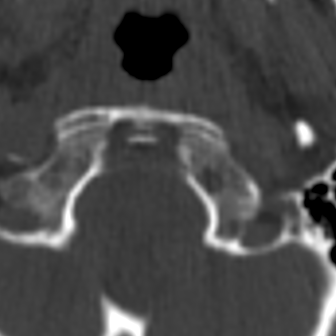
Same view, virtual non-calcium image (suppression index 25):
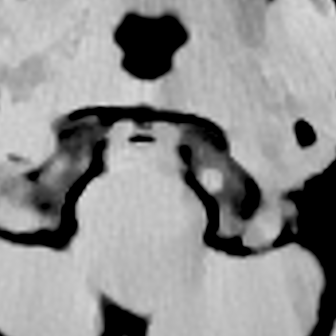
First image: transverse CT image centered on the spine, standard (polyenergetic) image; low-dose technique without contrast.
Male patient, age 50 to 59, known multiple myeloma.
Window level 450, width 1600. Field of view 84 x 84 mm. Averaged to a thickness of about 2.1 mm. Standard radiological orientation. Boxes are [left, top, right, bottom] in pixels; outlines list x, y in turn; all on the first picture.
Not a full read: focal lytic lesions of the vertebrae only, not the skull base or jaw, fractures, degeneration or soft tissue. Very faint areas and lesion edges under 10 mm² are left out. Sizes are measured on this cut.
This is C1.
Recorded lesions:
No lytic lesion was outlined on this cut.